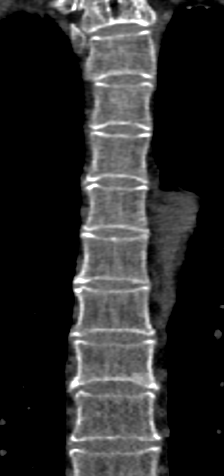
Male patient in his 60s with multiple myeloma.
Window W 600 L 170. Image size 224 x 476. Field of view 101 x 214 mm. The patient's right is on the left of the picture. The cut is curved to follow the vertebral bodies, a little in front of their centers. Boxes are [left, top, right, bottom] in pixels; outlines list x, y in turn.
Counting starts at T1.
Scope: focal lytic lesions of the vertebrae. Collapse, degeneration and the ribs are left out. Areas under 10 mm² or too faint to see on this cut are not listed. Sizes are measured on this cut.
Spine CT, coronal reformat, standard (polyenergetic) image; non-contrast, dual-layer spectral CT.
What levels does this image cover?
Vertebrae in view: T1 to T10.
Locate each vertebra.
T1: [80, 0, 155, 32]
T2: [84, 31, 156, 79]
T3: [89, 83, 152, 129]
T4: [86, 132, 148, 182]
T5: [83, 185, 146, 231]
T6: [74, 233, 148, 282]
T7: [72, 286, 152, 334]
T8: [70, 341, 157, 388]
T9: [70, 392, 159, 440]
T10: [70, 448, 159, 475]
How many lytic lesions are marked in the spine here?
Three focal lytic lesions.
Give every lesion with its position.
Partly shown focal lytic lesion, at [108, 0, 121, 16].
0.5 x 0.3 cm focal lytic lesion, at [134, 156, 140, 166].
0.5 x 0.3 cm focal lytic lesion, at [96, 464, 105, 470].